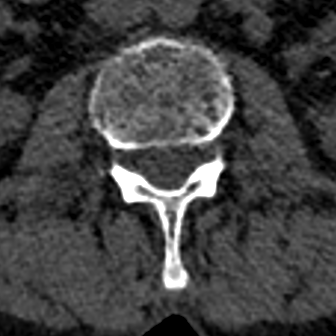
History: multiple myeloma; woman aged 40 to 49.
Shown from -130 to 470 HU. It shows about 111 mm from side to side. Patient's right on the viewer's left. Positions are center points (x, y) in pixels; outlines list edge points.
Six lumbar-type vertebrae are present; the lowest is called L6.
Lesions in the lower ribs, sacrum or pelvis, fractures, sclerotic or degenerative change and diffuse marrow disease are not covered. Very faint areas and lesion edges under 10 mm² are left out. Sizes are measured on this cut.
Axial CT of the spine, zoomed in, conventional image; low-dose technique without contrast.
Region: lumbar spine.
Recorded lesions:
[{"label": "focal osteolytic lesion", "size": "12 by 5 mm", "location": "seen as 2 separate areas, of which the first was measured, center (162, 55) and center (139, 70)"},
{"label": "focal osteolytic lesion", "size": "5 by 4 mm", "location": "center (166, 100)"},
{"label": "focal osteolytic lesion", "size": "6 by 3 mm", "location": "center (211, 114)"}]